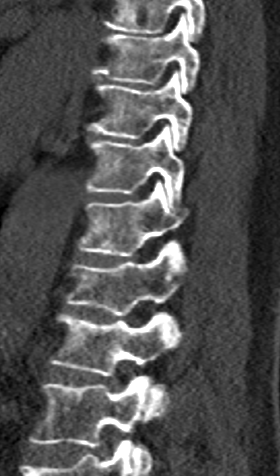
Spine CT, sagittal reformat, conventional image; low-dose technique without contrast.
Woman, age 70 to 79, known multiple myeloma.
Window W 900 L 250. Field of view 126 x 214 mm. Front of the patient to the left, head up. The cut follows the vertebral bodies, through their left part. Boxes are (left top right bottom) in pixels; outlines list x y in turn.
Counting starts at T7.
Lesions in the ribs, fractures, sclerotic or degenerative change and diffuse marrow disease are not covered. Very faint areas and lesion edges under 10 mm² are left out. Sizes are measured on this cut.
Levels shown: T7 to L3.
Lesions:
Osteolytic lesion, 9 x 5 mm, at (136 7 146 26). 5 x 3 mm osteolytic lesion, at (136 121 146 127). Osteolytic lesion, 14 x 7 mm, at (143 212 174 227). 12 x 9 mm osteolytic lesion, at (143 274 166 293).
Summary: four osteolytic lesions. The largest measures 14 x 7 mm.